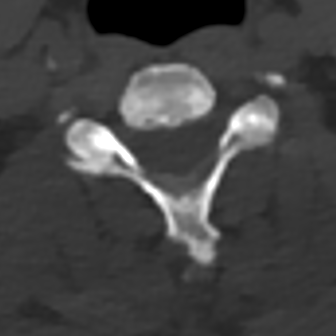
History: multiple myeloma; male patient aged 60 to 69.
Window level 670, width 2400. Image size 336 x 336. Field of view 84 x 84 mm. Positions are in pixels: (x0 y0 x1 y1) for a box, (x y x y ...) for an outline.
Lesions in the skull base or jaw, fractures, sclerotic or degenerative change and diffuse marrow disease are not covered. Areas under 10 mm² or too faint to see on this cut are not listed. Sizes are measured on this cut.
Axial CT slice, enlarged on the vertebra, 40 keV virtual monoenergetic image; non-contrast, dual-layer spectral CT.
Region: cervical spine.
Spine lesions on this image:
No lytic lesion was outlined on this cut.